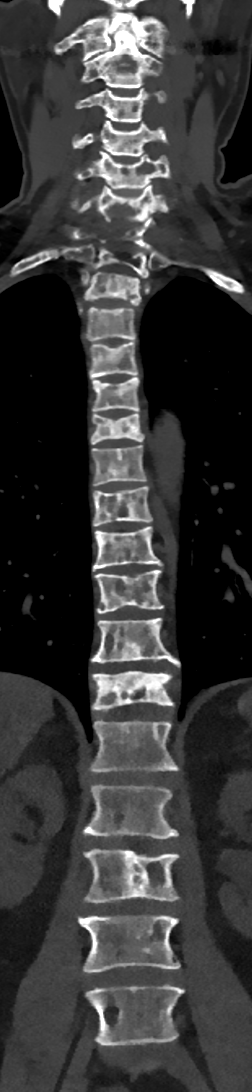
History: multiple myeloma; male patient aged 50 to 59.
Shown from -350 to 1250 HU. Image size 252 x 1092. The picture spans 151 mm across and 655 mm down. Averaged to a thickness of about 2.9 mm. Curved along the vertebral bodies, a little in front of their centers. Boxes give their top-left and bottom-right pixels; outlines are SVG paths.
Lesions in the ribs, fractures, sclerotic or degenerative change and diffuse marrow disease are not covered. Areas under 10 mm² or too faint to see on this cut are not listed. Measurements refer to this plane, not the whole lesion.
Coronal CT reformat of the spine, 40 keV virtual monoenergetic image; non-contrast, dual-layer spectral CT.
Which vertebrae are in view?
Vertebrae in view: C1 to L5.
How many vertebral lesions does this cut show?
31 focal lytic lesions.
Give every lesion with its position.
- Focal lytic lesion, 6 by 4 mm, at x1=90 y1=70 x2=98 y2=76.
- Focal lytic lesion, 16 by 11 mm, at x1=112 y1=55 x2=137 y2=72.
- Focal lytic lesion, 5 by 3 mm, at x1=132 y1=106 x2=137 y2=111.
- Focal lytic lesion, 7 by 4 mm, at x1=104 y1=130 x2=114 y2=137.
- Focal lytic lesion, 6 by 4 mm, at x1=121 y1=168 x2=128 y2=174.
- Focal lytic lesion, 10 by 8 mm, at x1=135 y1=161 x2=150 y2=174.
- Focal lytic lesion, 6 by 3 mm, at x1=103 y1=195 x2=110 y2=201.
- Focal lytic lesion, 28 by 22 mm, seen as 3 separate areas, of which the first was measured, outline M115 204H125L139 211L134 215H129L127 219L130 222L142 223L141 227H134L133 235L127 230L120 238L133 243L127 248L120 243H107V241L111 239L114 229L109 226L111 219L106 214V210L111 205Z, x1=113 y1=249 x2=139 y2=266 and x1=116 y1=265 x2=131 y2=271.
- Focal lytic lesion, 11 by 6 mm, at x1=95 y1=275 x2=105 y2=292.
- Focal lytic lesion, 6 by 4 mm, at x1=127 y1=292 x2=136 y2=299.
- Focal lytic lesion, 6 by 3 mm, at x1=124 y1=320 x2=128 y2=329.
- Focal lytic lesion, 12 by 8 mm, at x1=116 y1=352 x2=131 y2=369.
- Focal lytic lesion, 16 by 12 mm, at x1=99 y1=385 x2=123 y2=406.
- Focal lytic lesion, 5 by 3 mm, at x1=129 y1=469 x2=134 y2=476.
- Focal lytic lesion, 12 by 9 mm, seen as 2 separate areas, of which the first was measured, x1=99 y1=496 x2=115 y2=512 and x1=117 y1=501 x2=128 y2=516.
- Focal lytic lesion, 5 by 3 mm, at x1=100 y1=513 x2=105 y2=520.
- Focal lytic lesion, 7 by 3 mm, at x1=125 y1=494 x2=136 y2=498.
- Focal lytic lesion, 17 by 8 mm, seen as 3 separate areas, of which the first was measured, x1=132 y1=534 x2=146 y2=561, x1=118 y1=548 x2=129 y2=561 and x1=105 y1=543 x2=110 y2=551.
- Focal lytic lesion, 5 by 3 mm, at x1=99 y1=603 x2=103 y2=610.
- Focal lytic lesion, 16 by 10 mm, at x1=104 y1=579 x2=127 y2=596.
- Focal lytic lesion, 19 by 9 mm, at x1=132 y1=575 x2=152 y2=603.
- Focal lytic lesion, 20 by 6 mm, at x1=104 y1=625 x2=116 y2=656.
- Focal lytic lesion, 4 by 3 mm, seen as 2 separate areas, of which the first was measured, x1=117 y1=643 x2=122 y2=649 and x1=120 y1=627 x2=123 y2=635.
- Focal lytic lesion, 8 by 5 mm, at x1=143 y1=646 x2=154 y2=655.
- Focal lytic lesion, 10 by 7 mm, at x1=101 y1=693 x2=116 y2=704.
- Focal lytic lesion, 10 by 5 mm, at x1=130 y1=690 x2=144 y2=698.
- Focal lytic lesion, 8 by 6 mm, at x1=114 y1=811 x2=124 y2=823.
- Focal lytic lesion, 13 by 6 mm, at x1=99 y1=867 x2=108 y2=888.
- Focal lytic lesion, 16 by 10 mm, at x1=147 y1=862 x2=164 y2=886.
- Focal lytic lesion, 11 by 8 mm, at x1=150 y1=923 x2=163 y2=939.
- Focal lytic lesion, 20 by 9 mm, at x1=104 y1=996 x2=118 y2=1029.